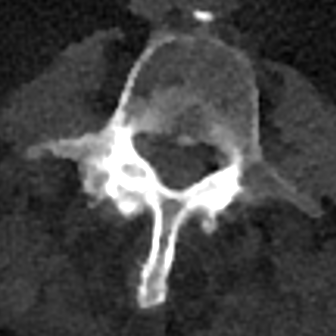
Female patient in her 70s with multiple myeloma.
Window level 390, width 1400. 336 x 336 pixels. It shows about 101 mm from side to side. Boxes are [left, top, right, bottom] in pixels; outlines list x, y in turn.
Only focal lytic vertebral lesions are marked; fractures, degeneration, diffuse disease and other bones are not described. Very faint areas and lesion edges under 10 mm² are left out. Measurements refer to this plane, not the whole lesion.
Spine CT, axial close-up, 40 keV virtual monoenergetic image; unenhanced low-dose dual-energy scan.
Lumbar spine.
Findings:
- 6 x 6 mm lytic lesion, at [134, 80, 152, 98].